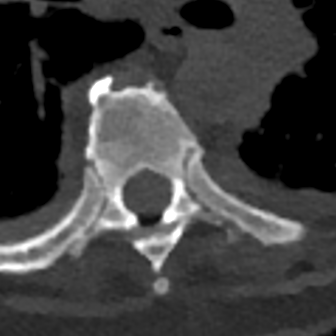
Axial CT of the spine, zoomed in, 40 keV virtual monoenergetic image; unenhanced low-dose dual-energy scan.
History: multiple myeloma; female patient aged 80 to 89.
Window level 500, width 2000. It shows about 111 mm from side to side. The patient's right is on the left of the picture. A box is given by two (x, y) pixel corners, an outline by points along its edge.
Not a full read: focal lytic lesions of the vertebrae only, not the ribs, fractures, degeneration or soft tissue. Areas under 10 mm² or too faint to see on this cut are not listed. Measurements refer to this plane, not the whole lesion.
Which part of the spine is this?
Thoracic spine.
Vertebra: (70, 77)-(235, 257).
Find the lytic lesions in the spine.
No lytic lesion is recorded on this cut.